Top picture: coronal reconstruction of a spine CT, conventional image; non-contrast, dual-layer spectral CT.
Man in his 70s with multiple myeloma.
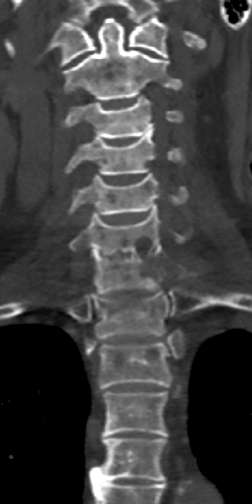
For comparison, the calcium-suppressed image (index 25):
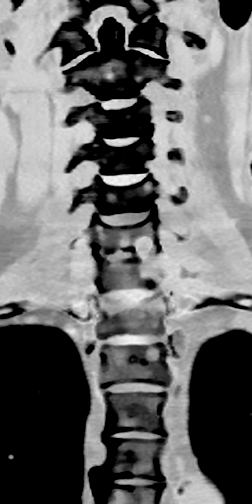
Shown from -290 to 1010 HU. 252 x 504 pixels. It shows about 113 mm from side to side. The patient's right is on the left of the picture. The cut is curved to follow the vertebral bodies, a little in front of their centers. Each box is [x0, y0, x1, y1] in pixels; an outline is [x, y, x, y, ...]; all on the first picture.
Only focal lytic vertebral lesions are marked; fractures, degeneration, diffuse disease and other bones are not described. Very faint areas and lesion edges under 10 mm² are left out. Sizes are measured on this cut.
Levels shown: C1 to T5.
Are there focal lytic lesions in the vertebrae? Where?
5 by 3 mm lytic lesion, at [103, 71, 113, 78]. Lytic lesion, 14 by 8 mm, seen as 2 separate areas, of which the first was measured, outline [157, 257, 165, 258, 169, 265, 167, 267, 155, 267, 155, 277, 143, 277, 140, 274, 147, 262, 156, 261] and [136, 237, 154, 257]; mean about 70 HU. Lytic lesion, 6 by 4 mm, at [114, 354, 123, 365]. Lytic lesion, 6 by 5 mm, at [146, 349, 158, 359]. Lytic lesion, 4 by 3 mm, at [116, 492, 124, 499].
Total: five lytic lesions. The largest measures 14 by 8 mm.